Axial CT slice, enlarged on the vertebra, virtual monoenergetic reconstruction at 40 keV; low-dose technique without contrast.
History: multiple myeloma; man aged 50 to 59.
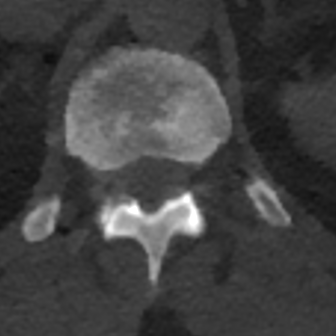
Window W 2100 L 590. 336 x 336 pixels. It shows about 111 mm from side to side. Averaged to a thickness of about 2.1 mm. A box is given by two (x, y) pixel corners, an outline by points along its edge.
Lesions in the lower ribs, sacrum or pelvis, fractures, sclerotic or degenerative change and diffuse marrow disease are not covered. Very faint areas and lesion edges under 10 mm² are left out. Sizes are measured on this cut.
Region: thoracic spine.
The slice passes through T12.
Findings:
No lytic lesion is recorded on this cut.